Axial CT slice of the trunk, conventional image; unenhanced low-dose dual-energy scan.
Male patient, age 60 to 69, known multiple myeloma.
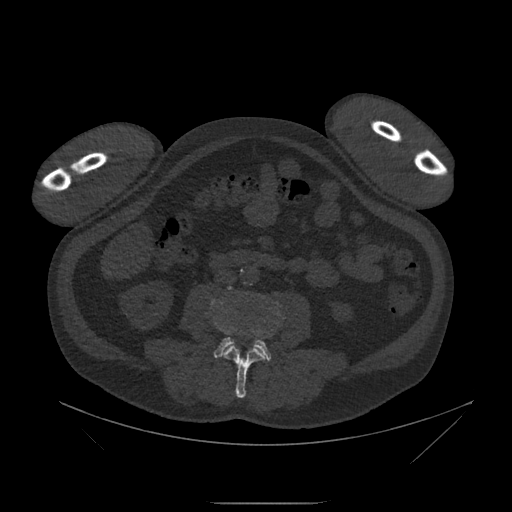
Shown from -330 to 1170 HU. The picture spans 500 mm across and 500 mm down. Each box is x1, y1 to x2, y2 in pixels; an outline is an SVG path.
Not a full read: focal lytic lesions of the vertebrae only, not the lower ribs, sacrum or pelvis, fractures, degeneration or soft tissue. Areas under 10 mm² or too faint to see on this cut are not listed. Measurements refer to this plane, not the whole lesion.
Region: lumbar spine.
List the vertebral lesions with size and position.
No lytic lesion is recorded on this cut.